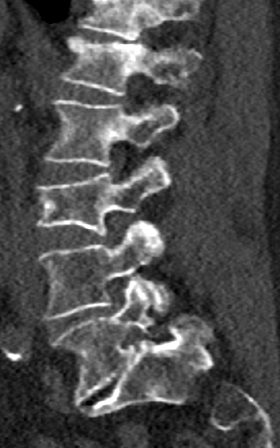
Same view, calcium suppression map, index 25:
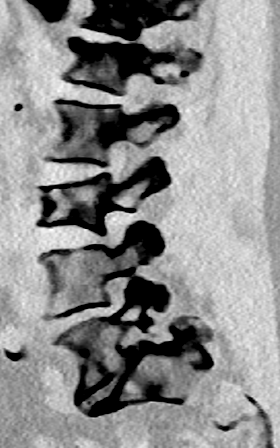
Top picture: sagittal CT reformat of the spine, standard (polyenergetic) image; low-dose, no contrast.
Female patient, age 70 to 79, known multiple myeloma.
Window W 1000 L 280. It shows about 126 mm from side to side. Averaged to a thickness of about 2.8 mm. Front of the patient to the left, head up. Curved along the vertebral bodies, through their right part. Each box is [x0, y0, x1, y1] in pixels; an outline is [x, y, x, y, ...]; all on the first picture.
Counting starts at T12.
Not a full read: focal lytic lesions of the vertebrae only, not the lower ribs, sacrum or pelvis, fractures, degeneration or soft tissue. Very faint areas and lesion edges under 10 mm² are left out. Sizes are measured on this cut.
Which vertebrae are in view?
Levels shown: T12 to L5.
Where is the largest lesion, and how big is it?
Lytic lesion, 18 by 7 mm, outline [144, 180, 147, 181, 147, 184, 143, 187, 143, 191, 135, 197, 134, 203, 129, 206, 115, 203, 116, 197, 121, 200, 129, 189, 135, 188, 136, 185].
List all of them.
- Lytic lesion, 11 by 6 mm, at [160, 65, 182, 78].
- Lytic lesion, 14 by 8 mm, seen as 2 separate areas, of which the first was measured, [49, 189, 68, 219] and [76, 189, 97, 203].
- Lytic lesion, 18 by 7 mm, outline [144, 180, 147, 181, 147, 184, 143, 187, 143, 191, 135, 197, 134, 203, 129, 206, 115, 203, 116, 197, 121, 200, 129, 189, 135, 188, 136, 185].
- Lytic lesion, 8 by 2 mm, at [80, 269, 91, 282].
- Lytic lesion, 10 by 7 mm, at [103, 347, 118, 369].